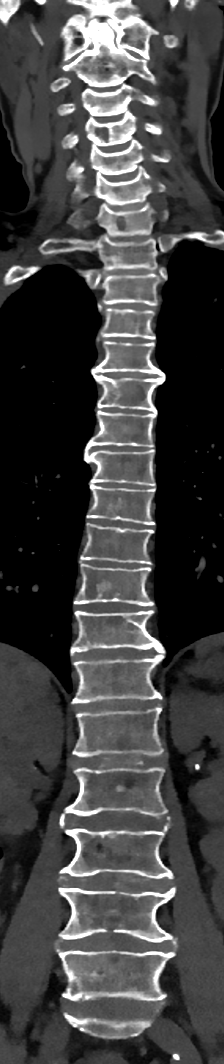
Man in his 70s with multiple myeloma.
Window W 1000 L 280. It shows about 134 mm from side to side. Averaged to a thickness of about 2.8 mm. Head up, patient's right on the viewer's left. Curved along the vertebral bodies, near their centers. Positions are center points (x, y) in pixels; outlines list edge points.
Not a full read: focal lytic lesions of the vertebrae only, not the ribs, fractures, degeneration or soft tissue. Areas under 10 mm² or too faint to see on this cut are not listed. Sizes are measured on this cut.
Coronal reconstruction of a spine CT, 40 keV virtual monoenergetic image; low-dose technique without contrast.
Vertebrae in view: C1 to L5.
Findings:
5 x 5 mm focal lytic lesion, at center (77, 41). Focal lytic lesion, 14 x 9 mm, at center (105, 66). 10 x 8 mm focal lytic lesion, at center (101, 133). 8 x 4 mm focal lytic lesion, at center (120, 222). Focal lytic lesion, 9 x 7 mm, at center (90, 591). 5 x 4 mm focal lytic lesion, at center (129, 785).
Total: six focal lytic lesions. The largest measures 14 x 9 mm.